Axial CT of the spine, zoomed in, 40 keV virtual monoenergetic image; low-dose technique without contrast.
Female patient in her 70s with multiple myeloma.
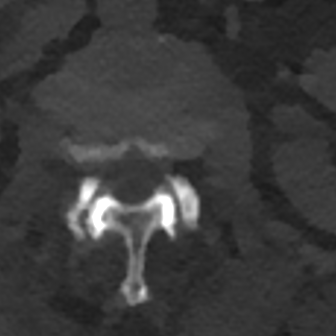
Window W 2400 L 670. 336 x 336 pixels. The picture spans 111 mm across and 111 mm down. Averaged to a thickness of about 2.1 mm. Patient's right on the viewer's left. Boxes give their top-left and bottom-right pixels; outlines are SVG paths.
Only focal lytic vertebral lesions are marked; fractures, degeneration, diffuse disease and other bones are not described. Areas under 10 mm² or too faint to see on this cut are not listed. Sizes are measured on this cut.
The slice lies in the lumbar spine.
Vertebra: x1=77 y1=145 x2=176 y2=305.
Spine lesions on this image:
No lytic lesion is recorded on this cut.